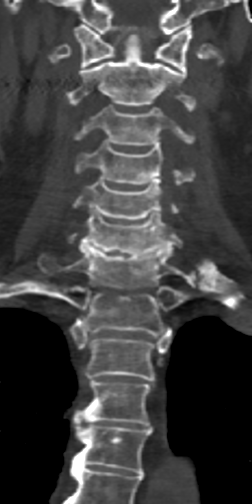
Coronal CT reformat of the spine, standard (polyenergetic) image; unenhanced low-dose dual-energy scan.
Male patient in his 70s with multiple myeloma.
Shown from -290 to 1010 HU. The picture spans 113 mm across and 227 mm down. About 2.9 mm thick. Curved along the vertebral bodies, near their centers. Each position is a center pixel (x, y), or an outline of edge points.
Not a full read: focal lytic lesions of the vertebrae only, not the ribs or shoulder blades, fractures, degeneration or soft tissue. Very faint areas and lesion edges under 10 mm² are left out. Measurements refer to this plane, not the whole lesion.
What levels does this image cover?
Vertebrae in view: C1 to T5.
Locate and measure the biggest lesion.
Lytic lesion, 11 x 3 mm, at center (140, 82).
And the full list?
Lytic lesion, 11 x 3 mm, at center (140, 82).
Lytic lesion, 7 x 5 mm, at center (106, 156).
Lytic lesion, 5 x 3 mm, at center (111, 205).
Lytic lesion, 8 x 6 mm, at center (145, 305).
Lytic lesion, 7 x 4 mm, at center (151, 325).